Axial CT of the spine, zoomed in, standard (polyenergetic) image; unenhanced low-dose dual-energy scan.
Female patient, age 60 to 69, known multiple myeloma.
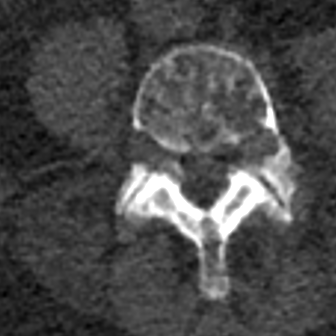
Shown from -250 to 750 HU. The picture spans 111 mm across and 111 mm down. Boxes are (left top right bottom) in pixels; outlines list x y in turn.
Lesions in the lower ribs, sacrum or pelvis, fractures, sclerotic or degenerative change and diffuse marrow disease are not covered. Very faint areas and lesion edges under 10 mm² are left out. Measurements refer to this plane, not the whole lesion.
Lumbar spine.
Levels in the slice: L4 and L5.
The vertebra's cross-section is at (125 46 292 296).
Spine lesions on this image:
6 mm lytic lesion, at (143 99 156 113). Lytic lesion, 35 mm, in 2 parts (size of the first), outline (179 55 203 58 204 80 209 93 220 82 224 85 224 93 229 96 234 83 248 74 251 85 245 97 253 99 258 96 266 107 263 114 255 118 256 125 249 131 237 131 217 112 216 106 208 98 200 103 193 88 199 72 191 66 185 74 179 74 175 70 175 59) and (199 127 215 140).
Summary: two lytic lesions. Largest: 35 mm.